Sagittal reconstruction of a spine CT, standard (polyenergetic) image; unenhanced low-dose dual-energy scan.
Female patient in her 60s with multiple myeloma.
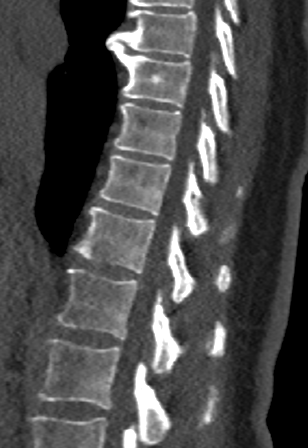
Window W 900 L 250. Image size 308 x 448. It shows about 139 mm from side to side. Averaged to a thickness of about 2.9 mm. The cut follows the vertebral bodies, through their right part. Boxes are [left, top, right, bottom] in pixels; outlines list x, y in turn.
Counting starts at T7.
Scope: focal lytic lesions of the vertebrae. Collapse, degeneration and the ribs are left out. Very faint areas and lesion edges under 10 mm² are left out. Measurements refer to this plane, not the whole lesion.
Levels shown: T7 to L3.
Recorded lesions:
| Label | Size on this cut | Position |
|---|---|---|
| focal osteolytic lesion | 5 x 3 mm | [129, 165, 137, 173] |